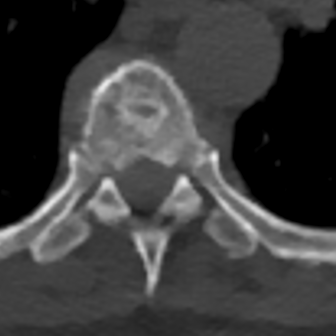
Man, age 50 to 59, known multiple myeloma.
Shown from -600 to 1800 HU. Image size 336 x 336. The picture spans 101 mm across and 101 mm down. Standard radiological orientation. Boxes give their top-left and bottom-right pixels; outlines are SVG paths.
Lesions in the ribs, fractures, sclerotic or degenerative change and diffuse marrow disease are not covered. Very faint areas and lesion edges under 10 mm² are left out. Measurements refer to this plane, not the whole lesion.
Axial CT of the spine, zoomed in, virtual monoenergetic reconstruction at 40 keV; low-dose technique without contrast.
Region: thoracic spine.
The slice cuts parts of T5 and T6.
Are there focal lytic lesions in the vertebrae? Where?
9 x 5 mm focal osteolytic lesion, in 3 parts (size of the first), x1=128 y1=73 x2=156 y2=88, x1=103 y1=102 x2=116 y2=117 and x1=112 y1=83 x2=120 y2=98.